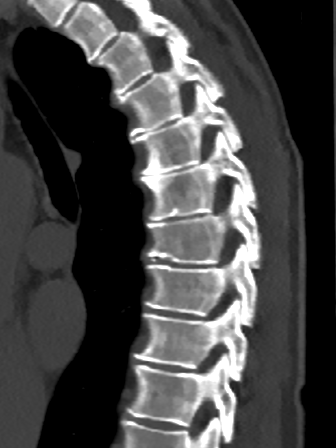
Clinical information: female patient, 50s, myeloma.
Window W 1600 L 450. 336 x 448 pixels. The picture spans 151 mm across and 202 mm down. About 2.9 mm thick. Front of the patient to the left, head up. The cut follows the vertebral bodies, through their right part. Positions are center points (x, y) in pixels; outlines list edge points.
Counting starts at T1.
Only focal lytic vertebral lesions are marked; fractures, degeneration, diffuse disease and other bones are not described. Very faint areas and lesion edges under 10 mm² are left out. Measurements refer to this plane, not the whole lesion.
Sagittal CT reformat of the spine, virtual monoenergetic reconstruction at 40 keV; unenhanced low-dose dual-energy scan.
Levels shown: T1 to T11.
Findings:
No focal lytic lesion is marked on this image.